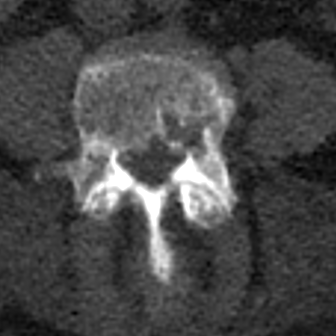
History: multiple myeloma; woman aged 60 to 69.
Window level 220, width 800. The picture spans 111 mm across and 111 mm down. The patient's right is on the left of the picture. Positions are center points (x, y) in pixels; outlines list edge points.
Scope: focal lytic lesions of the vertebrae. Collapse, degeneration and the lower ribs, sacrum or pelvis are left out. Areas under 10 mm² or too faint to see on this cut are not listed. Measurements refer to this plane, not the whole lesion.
Axial CT slice, enlarged on the vertebra, monoenergetic 80 keV image; non-contrast, dual-layer spectral CT.
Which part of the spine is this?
The slice lies in the lumbar spine.
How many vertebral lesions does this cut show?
One focal lytic lesion.
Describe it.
- 18 mm focal lytic lesion, outline (166, 114) (170, 114) (180, 127) (183, 127) (189, 118) (197, 119) (208, 114) (215, 115) (200, 130) (206, 147) (200, 156) (196, 156) (198, 150) (194, 146) (186, 147) (181, 139) (166, 138) (164, 119).